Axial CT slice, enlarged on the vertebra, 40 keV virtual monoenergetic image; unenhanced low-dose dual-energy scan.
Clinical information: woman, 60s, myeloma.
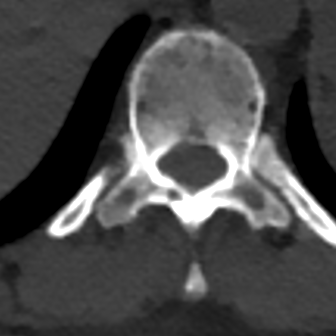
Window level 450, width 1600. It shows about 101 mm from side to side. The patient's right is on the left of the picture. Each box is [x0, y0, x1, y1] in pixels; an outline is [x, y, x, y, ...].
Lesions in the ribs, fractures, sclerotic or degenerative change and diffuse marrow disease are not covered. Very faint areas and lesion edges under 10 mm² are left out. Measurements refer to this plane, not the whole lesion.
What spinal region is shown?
The slice lies in the thoracic spine.
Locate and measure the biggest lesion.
Lytic lesion, 6 by 4 mm, at [245, 189, 260, 207].